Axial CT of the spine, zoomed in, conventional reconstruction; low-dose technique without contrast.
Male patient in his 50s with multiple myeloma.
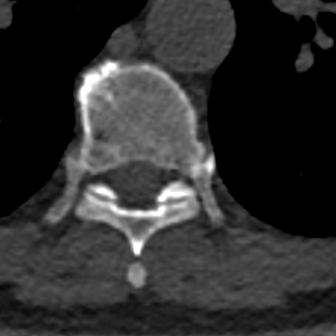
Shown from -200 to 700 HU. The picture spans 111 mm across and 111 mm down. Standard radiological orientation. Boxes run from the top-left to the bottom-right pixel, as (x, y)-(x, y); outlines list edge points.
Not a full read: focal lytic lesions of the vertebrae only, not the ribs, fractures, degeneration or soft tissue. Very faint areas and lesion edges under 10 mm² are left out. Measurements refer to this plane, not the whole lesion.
Thoracic spine.
Findings:
No lytic lesion is recorded on this cut.